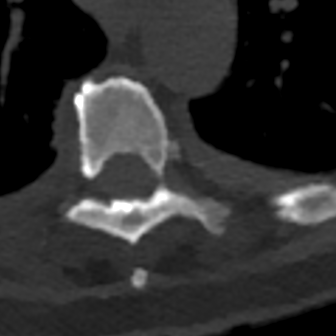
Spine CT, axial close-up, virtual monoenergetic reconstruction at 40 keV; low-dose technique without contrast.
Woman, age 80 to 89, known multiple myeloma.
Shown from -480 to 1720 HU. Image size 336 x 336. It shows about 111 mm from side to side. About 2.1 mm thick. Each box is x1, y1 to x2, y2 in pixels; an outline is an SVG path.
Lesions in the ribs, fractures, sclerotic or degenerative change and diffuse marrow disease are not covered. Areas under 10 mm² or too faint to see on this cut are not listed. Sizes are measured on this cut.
Thoracic spine.
The vertebra's cross-section is at x1=69 y1=79 x2=225 y2=241.
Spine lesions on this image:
No focal lytic lesion is marked on this image.